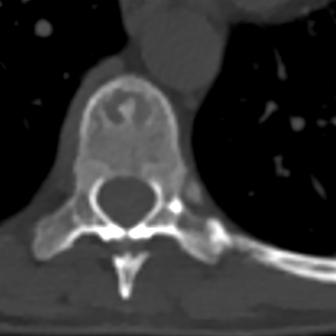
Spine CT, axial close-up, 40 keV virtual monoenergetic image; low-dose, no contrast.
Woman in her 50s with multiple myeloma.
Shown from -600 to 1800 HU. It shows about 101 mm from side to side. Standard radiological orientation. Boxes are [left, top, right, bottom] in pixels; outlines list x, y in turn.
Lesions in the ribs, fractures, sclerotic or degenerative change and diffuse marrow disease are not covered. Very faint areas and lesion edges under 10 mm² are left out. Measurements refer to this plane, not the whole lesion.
The slice lies in the thoracic spine.
Levels in the slice: T9 and T10.
The vertebra's cross-section is at [32, 79, 219, 263].
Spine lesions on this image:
Lytic lesion, 14 mm, outline [120, 89, 143, 98, 146, 116, 141, 122, 135, 121, 138, 102, 133, 97, 127, 97, 116, 108, 121, 116, 120, 123, 107, 117, 103, 103, 110, 101].
Total: one lytic lesion.